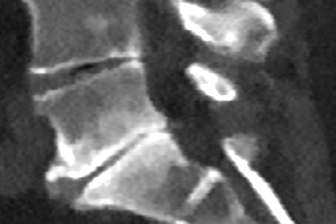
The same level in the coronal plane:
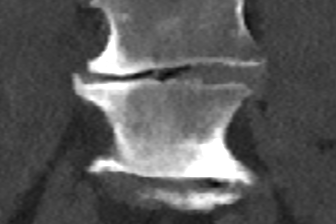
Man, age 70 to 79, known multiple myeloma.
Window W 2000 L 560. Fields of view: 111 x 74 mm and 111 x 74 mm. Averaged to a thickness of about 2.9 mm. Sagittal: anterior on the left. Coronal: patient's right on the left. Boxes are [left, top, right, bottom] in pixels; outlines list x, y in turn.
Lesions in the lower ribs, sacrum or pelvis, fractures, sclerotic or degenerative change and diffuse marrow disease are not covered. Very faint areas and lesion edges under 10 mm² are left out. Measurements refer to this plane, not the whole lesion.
Sagittal and coronal CT close-ups of one vertebra, 40 keV virtual monoenergetic image; unenhanced low-dose dual-energy scan.
Lumbar spine.
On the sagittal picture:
No lytic lesion was outlined on this cut.
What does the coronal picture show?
No lytic lesion was outlined on this cut.